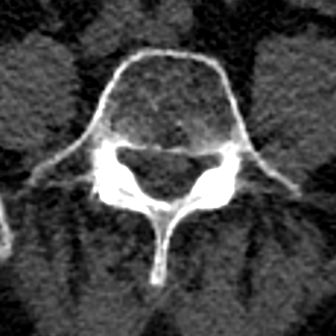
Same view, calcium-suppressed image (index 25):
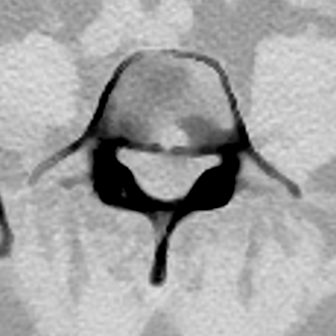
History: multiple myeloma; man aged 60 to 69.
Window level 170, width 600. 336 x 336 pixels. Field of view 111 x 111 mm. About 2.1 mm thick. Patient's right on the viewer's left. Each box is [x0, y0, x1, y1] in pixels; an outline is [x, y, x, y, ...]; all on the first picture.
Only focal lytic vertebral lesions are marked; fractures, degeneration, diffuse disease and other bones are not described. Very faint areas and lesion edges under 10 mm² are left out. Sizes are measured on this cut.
Top picture: axial CT of the spine, zoomed in, conventional reconstruction; low-dose technique without contrast.
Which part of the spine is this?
Region: lumbar spine.
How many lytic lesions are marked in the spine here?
One focal lytic lesion.
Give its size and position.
- Focal lytic lesion, 10 by 6 mm, at [158, 129, 188, 148].